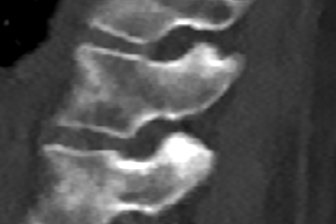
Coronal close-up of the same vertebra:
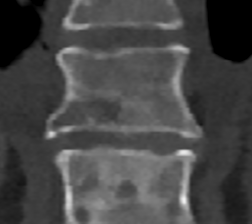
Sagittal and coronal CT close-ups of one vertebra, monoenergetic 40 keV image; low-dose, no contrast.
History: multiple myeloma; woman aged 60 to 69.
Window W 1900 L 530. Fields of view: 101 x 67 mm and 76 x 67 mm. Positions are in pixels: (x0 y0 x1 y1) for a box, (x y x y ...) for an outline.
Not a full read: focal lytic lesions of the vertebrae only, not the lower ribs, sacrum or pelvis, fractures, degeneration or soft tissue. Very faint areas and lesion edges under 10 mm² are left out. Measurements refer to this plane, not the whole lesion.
The pictures show the thoracic and lumbar spine.
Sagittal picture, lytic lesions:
- Osteolytic lesion, 11 x 6 mm, at (93 106 127 127).
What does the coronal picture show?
Osteolytic lesion, 10 x 6 mm, at (53 104 84 127).
Osteolytic lesion, 10 x 6 mm, at (89 99 120 121).
Osteolytic lesion, 5 x 3 mm, at (157 54 172 64).
Osteolytic lesion, partly visible, at (75 207 87 223).
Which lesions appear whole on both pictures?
The lesion at (93 106 127 127) (sagittal) is the one at (53 104 84 127) (coronal): 10 mm front to back, 9 mm side to side, 7 mm tall.